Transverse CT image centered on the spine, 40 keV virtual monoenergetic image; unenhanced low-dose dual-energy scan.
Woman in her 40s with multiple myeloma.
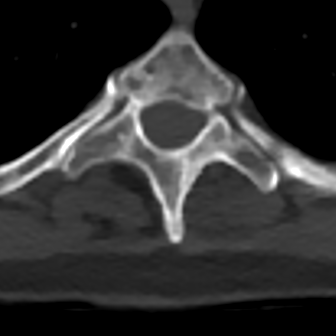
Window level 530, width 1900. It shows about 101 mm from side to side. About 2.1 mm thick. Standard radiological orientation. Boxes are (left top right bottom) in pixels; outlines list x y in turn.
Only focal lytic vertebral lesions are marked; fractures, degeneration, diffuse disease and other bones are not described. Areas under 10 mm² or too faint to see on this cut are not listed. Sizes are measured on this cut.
Thoracic spine.
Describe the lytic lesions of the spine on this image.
| Label | Size on this cut | Position |
|---|---|---|
| osteolytic lesion | 5 x 4 mm | (127 77 142 89) |
| osteolytic lesion | 8 x 4 mm | (166 87 191 99) |
| osteolytic lesion | 4 x 3 mm | (182 45 194 56) |